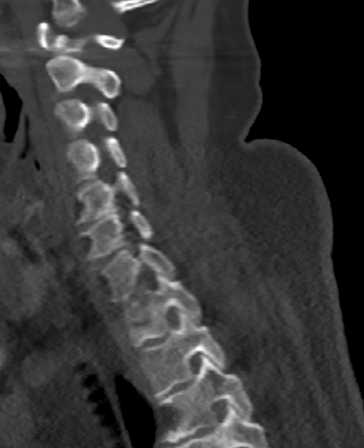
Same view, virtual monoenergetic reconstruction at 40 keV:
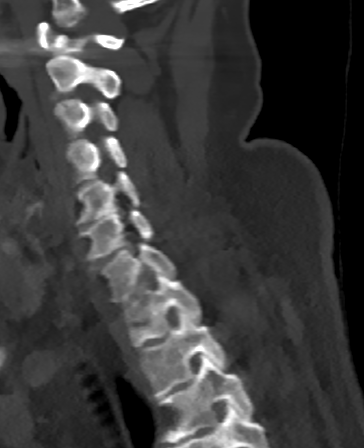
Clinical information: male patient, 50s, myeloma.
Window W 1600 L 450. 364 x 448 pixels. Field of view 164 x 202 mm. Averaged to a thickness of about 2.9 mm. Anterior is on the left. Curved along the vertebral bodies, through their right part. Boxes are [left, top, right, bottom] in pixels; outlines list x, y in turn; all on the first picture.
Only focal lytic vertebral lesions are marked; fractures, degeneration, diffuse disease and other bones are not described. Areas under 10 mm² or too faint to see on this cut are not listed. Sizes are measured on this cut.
Top picture: sagittal reconstruction of a spine CT, conventional reconstruction; unenhanced low-dose dual-energy scan.
Vertebrae in view: C1 to T4.
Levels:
C1: [37, 22, 123, 53]
C2: [46, 56, 121, 98]
C3: [55, 100, 117, 132]
C4: [68, 137, 125, 182]
C5: [77, 172, 138, 222]
C6: [81, 210, 151, 260]
C7: [100, 244, 173, 301]
T1: [124, 274, 201, 345]
T2: [139, 311, 225, 396]
T3: [161, 356, 252, 441]
T4: [178, 407, 268, 447]
Findings:
- 7 by 5 mm osteolytic lesion, at [98, 224, 112, 236].
- 8 by 6 mm osteolytic lesion, at [168, 348, 181, 364].